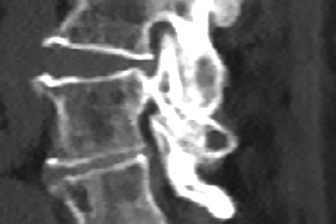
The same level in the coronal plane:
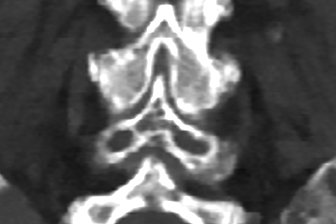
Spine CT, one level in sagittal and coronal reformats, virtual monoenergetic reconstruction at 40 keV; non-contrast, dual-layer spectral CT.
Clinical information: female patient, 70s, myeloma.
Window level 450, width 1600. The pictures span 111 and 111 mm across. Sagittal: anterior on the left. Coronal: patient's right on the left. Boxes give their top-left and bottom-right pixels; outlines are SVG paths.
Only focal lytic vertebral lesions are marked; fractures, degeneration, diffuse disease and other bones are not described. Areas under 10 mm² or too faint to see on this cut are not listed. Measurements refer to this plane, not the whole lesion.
The pictures show the lumbar spine.
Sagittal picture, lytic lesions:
[{"label": "osteolytic lesion", "size": "partly visible", "location": "seen as 3 separate areas, outline M108 0H145L141 4L142 22L130 24L121 19H109L105 14Z, outline M91 4L98 7L95 14L98 21L95 30L98 35L91 42L88 36L75 39L72 37V31L73 29L79 32L84 30L81 14Z and outline M110 25L117 27L124 36H132L133 47L106 41L105 30Z"},
{"label": "osteolytic lesion", "size": "18 x 11 mm", "location": "seen as 2 separate areas, of which the first was measured, outline M92 92L97 94L102 109L108 112L115 110L107 121L113 127V133L104 146L94 141L93 132L81 114L87 105V97Z and x1=111 y1=91 x2=123 y2=104"},
{"label": "osteolytic lesion", "size": "6 x 5 mm", "location": "x1=208 y1=131 x2=225 y2=148"},
{"label": "osteolytic lesion", "size": "11 x 6 mm", "location": "outline M71 185L83 186L86 190V199L92 208L91 211H82L76 206L72 195L67 191Z"}]
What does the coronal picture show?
[{"label": "osteolytic lesion", "size": "8 x 6 mm", "location": "outline M122 130L129 132V143L120 149H112L109 146L110 138Z"},
{"label": "osteolytic lesion", "size": "16 x 5 mm", "location": "seen as 2 separate areas, of which the first was measured, outline M167 123L193 139L205 143L206 148L199 153H193L180 147L175 142L171 129L162 126Z and x1=142 y1=120 x2=155 y2=129"}]
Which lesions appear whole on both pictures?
Sagittal x1=208 y1=131 x2=225 y2=148 matches coronal x1=109 y1=130 x2=129 y2=149; AP 6 mm, transverse 7 mm, craniocaudal 6 mm.